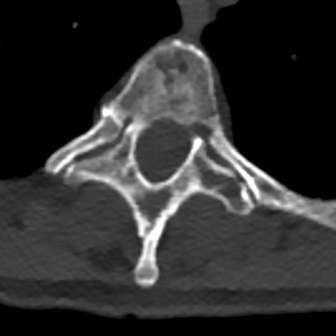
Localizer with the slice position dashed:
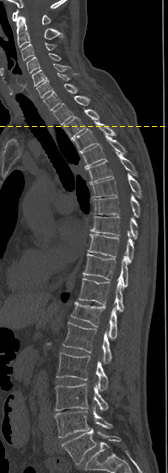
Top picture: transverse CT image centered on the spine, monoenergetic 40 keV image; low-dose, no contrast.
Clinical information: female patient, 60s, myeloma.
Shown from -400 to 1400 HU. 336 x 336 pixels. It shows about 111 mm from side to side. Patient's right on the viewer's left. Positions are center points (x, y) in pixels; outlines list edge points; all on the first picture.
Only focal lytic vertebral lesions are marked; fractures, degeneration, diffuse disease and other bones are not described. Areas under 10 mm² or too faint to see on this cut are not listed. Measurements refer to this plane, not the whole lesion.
The slice cuts parts of T2 and T3.
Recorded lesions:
[{"label": "focal lytic lesion", "size": "10 x 7 mm", "location": "outline (177, 52) (187, 64) (187, 68) (184, 71) (170, 68) (167, 73) (164, 73) (156, 63) (168, 63)"},
{"label": "focal lytic lesion", "size": "11 x 7 mm", "location": "center (154, 203)"}]